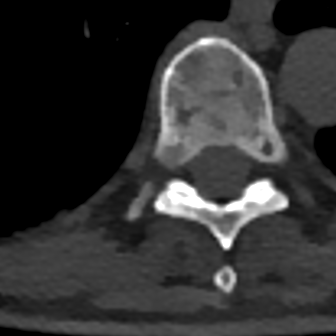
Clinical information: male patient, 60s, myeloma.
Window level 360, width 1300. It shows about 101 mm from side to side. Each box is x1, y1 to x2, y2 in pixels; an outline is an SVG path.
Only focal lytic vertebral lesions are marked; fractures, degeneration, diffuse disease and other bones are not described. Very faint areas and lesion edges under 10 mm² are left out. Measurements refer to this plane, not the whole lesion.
Axial CT slice, enlarged on the vertebra, virtual monoenergetic reconstruction at 40 keV; low-dose technique without contrast.
Thoracic spine.
The vertebra's cross-section is at x1=155 y1=38 x2=287 y2=249.
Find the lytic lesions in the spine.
Focal osteolytic lesion, 0.8 x 0.6 cm, at x1=165 y1=143 x2=183 y2=164. Focal osteolytic lesion, 0.8 x 0.5 cm, at x1=178 y1=107 x2=199 y2=124. 0.9 x 0.5 cm focal osteolytic lesion, at x1=181 y1=55 x2=201 y2=79. 0.4 x 0.3 cm focal osteolytic lesion, at x1=233 y1=71 x2=242 y2=85.
Summary: four focal osteolytic lesions.